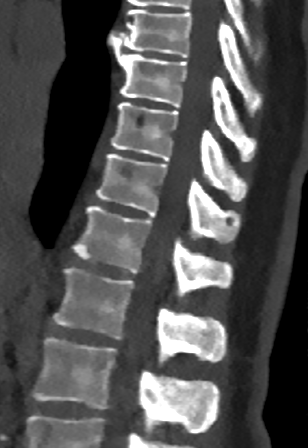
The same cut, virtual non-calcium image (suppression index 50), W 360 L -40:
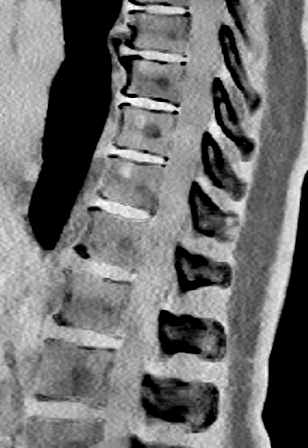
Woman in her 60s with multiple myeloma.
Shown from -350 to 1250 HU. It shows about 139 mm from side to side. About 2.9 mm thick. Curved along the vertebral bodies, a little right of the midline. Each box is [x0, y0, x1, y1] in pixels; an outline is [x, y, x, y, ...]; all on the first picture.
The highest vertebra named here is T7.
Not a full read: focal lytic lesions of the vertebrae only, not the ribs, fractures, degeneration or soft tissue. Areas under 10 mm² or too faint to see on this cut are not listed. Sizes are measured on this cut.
First image: sagittal reconstruction of a spine CT, 40 keV virtual monoenergetic image; low-dose, no contrast.
Vertebrae in view: T7 to L3.
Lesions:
- 5 x 3 mm lytic lesion, at [137, 114, 143, 125].
- 5 x 3 mm lytic lesion, at [122, 169, 131, 176].